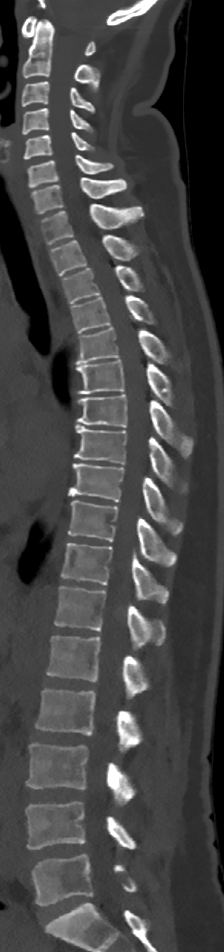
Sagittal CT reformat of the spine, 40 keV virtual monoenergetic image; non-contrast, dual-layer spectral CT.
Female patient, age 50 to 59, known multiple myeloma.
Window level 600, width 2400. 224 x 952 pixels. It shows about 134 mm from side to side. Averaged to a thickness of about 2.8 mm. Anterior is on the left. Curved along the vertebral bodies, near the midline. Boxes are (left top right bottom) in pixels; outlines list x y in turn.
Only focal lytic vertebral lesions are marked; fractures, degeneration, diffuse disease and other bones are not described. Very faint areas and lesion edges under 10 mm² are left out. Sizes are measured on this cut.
Levels shown: C1 to L5.
Levels:
C1: (22 17 94 55)
C2: (22 20 98 90)
C3: (20 82 94 112)
C4: (22 108 90 134)
C5: (23 133 93 159)
C6: (28 156 113 187)
C7: (33 178 127 212)
T1: (41 204 143 244)
T2: (49 236 134 275)
T3: (62 266 140 303)
T4: (71 296 154 333)
T5: (77 328 167 363)
T6: (77 359 173 405)
T7: (78 394 193 454)
T8: (75 426 173 485)
T9: (68 464 182 533)
T10: (68 502 176 565)
T11: (60 543 168 602)
T12: (54 587 163 648)
L1: (46 637 147 696)
L2: (36 690 139 747)
L3: (26 744 133 799)
L4: (25 802 134 848)
L5: (33 855 134 905)
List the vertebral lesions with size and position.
[{"label": "focal osteolytic lesion", "size": "7 by 3 mm", "location": "(33 58 42 63)"},
{"label": "focal osteolytic lesion", "size": "6 by 4 mm", "location": "(46 232 53 239)"},
{"label": "focal osteolytic lesion", "size": "4 by 3 mm", "location": "(125 277 130 282)"},
{"label": "focal osteolytic lesion", "size": "6 by 3 mm", "location": "(141 308 147 317)"},
{"label": "focal osteolytic lesion", "size": "8 by 3 mm", "location": "(89 370 94 382)"},
{"label": "focal osteolytic lesion", "size": "9 by 5 mm", "location": "(88 403 95 417)"},
{"label": "focal osteolytic lesion", "size": "10 by 4 mm", "location": "(69 550 76 566)"},
{"label": "focal osteolytic lesion", "size": "12 by 9 mm", "location": "(74 708 89 727)"},
{"label": "focal osteolytic lesion", "size": "20 by 11 mm", "location": "(61 873 90 892)"}]